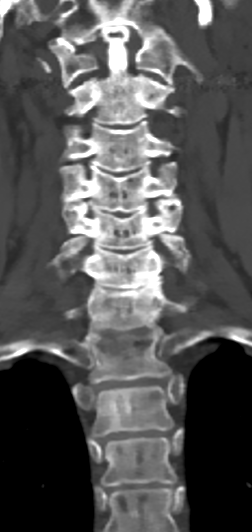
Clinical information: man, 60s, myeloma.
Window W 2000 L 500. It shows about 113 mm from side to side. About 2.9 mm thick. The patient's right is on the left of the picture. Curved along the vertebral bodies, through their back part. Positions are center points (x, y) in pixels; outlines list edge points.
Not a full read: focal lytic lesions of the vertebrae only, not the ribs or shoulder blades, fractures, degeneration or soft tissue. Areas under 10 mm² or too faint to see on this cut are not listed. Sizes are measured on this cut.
Spine CT, coronal reformat, virtual monoenergetic reconstruction at 40 keV; non-contrast, dual-layer spectral CT.
The image shows C1 to T4.
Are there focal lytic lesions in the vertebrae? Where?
8 mm focal lytic lesion, at center (134, 180).
13 mm focal lytic lesion, at center (110, 346).
7 mm focal lytic lesion, at center (142, 345).
6 mm focal lytic lesion, at center (155, 394).
9 mm focal lytic lesion, at center (139, 453).
5 mm focal lytic lesion, at center (167, 473).
8 mm focal lytic lesion, at center (121, 503).